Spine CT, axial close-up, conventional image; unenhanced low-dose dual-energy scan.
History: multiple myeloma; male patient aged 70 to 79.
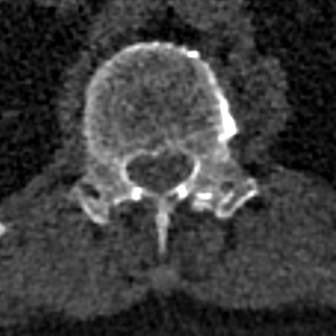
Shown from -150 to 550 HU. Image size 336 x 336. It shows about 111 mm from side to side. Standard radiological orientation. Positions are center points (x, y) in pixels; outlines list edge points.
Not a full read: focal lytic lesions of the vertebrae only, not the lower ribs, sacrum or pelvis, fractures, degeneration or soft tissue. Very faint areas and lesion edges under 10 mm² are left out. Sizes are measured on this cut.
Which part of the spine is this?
Region: lumbar spine.
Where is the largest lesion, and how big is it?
No focal lytic lesion is marked on this image.